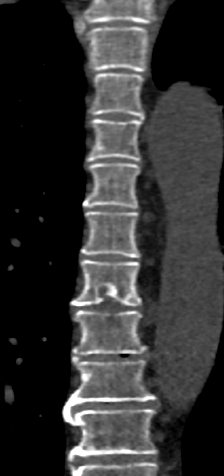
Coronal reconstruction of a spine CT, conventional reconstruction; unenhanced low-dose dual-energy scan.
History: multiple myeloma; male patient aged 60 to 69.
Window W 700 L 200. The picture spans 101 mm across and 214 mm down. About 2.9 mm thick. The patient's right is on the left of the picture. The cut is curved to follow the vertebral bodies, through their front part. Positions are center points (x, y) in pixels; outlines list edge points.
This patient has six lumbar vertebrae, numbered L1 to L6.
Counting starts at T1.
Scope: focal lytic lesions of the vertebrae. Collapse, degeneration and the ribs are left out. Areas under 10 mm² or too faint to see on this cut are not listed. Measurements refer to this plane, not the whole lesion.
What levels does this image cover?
Levels shown: T1 to T11.
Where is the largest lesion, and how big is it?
Focal osteolytic lesion, 7 mm, at center (113, 320).
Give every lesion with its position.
Focal osteolytic lesion, 6 mm, at center (104, 94).
Focal osteolytic lesion, 7 mm, at center (113, 320).